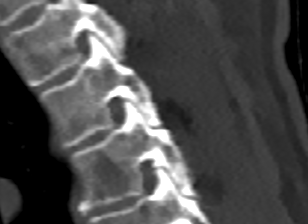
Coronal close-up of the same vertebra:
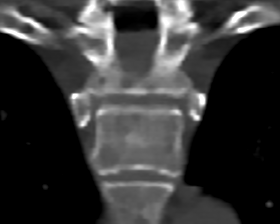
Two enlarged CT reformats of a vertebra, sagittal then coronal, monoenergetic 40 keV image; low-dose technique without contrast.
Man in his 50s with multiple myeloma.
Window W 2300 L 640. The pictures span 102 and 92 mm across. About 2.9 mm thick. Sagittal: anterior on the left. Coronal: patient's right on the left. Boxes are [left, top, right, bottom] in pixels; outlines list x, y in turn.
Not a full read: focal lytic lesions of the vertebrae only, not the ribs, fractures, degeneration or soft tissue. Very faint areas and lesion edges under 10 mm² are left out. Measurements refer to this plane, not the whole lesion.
Region: thoracic spine.
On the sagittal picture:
- Focal lytic lesion, partly visible, at [0, 4, 8, 19].
- Focal lytic lesion, 0.5 x 0.3 cm, at [15, 37, 27, 49].
- Focal lytic lesion, 0.9 x 0.5 cm, outline [30, 56, 45, 58, 51, 63, 51, 70, 46, 74, 34, 70].
- Focal lytic lesion, 0.6 x 0.2 cm, at [60, 48, 77, 54].
- Focal lytic lesion, 1.4 x 0.7 cm, outline [73, 115, 79, 117, 87, 115, 92, 118, 99, 115, 103, 122, 88, 123, 81, 133, 67, 139, 66, 131, 69, 127, 69, 119].
- Focal lytic lesion, 1.4 x 1.2 cm, outline [101, 156, 108, 157, 127, 178, 127, 189, 124, 192, 108, 194, 101, 198, 94, 193, 95, 179, 92, 169].
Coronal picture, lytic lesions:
- Focal lytic lesion, 0.8 x 0.6 cm, outline [105, 144, 115, 149, 118, 159, 114, 164, 103, 167, 99, 162, 99, 151].
- Focal lytic lesion, 0.6 x 0.4 cm, at [162, 137, 173, 152].
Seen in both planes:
Sagittal [66, 115, 103, 139] matches coronal [99, 144, 118, 167]; AP 12 mm, transverse 6 mm, craniocaudal 8 mm.